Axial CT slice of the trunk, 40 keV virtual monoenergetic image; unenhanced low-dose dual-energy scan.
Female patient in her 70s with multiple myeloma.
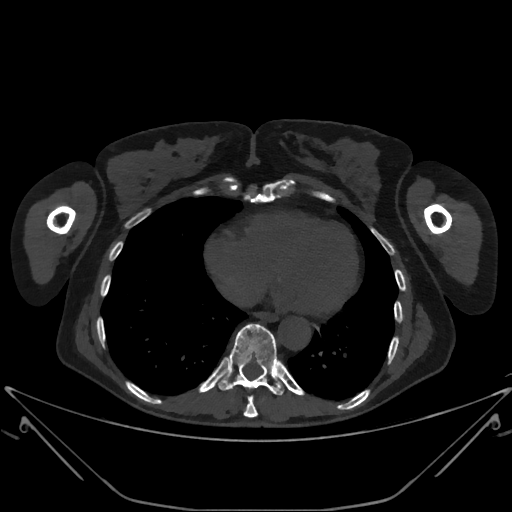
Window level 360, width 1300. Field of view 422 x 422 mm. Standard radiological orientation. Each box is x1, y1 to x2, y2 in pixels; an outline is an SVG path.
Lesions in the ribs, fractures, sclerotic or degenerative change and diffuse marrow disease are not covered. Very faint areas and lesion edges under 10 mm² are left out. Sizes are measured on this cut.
Thoracic spine.
Vertebra: x1=218 y1=325 x2=283 y2=394.
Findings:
[{"label": "lytic lesion", "size": "2.4 x 0.7 cm", "location": "x1=230 y1=353 x2=238 y2=381"},
{"label": "lytic lesion", "size": "0.7 x 0.4 cm", "location": "x1=247 y1=330 x2=252 y2=337"}]